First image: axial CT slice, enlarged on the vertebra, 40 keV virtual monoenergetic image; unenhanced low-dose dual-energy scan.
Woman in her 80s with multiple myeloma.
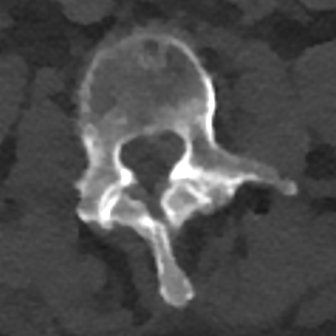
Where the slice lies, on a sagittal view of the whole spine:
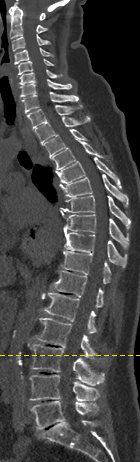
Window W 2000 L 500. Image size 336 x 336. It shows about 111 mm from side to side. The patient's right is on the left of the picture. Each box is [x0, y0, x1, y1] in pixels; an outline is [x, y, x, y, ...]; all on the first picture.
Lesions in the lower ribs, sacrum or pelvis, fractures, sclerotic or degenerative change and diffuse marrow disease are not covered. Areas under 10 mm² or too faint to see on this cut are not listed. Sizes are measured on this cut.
Levels in the slice: L2 and L3.
L3 lies at [76, 33, 296, 225].
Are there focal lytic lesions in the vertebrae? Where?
- 6 x 4 mm focal lytic lesion, at [144, 39, 157, 55].
- 10 x 6 mm focal lytic lesion, at [166, 47, 185, 76].